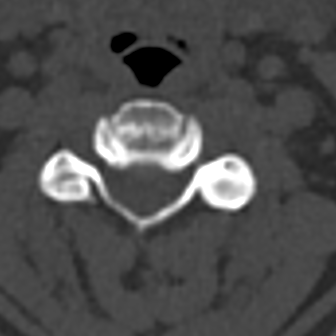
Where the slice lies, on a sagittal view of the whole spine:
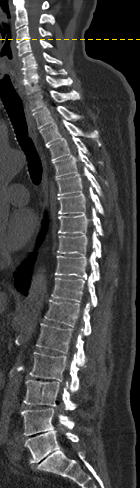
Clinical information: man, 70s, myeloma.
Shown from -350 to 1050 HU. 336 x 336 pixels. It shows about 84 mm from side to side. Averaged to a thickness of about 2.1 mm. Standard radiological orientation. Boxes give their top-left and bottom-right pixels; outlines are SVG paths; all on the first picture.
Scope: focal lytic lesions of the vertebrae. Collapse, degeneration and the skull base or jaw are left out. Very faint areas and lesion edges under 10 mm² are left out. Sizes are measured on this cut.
Top picture: axial CT of the spine, zoomed in, conventional image; low-dose, no contrast.
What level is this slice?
Levels in the slice: C3 and C4.
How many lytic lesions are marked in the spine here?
No lytic lesion is recorded on this cut.